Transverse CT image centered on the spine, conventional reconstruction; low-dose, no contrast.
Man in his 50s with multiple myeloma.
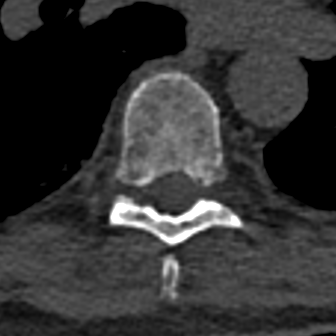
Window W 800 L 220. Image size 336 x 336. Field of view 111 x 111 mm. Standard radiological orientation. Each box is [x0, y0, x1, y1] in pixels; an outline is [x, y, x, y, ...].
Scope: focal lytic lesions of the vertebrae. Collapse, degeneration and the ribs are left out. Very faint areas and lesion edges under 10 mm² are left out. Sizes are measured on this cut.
The slice lies in the thoracic spine.
The slice cuts parts of T7 and T8.
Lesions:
Lytic lesion, 0.7 x 0.5 cm, at [128, 143, 147, 158].
Summary: one lytic lesion.